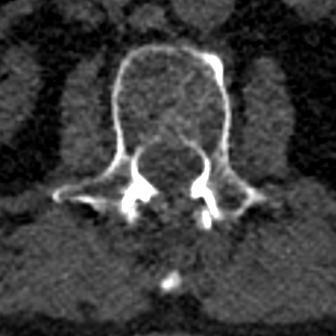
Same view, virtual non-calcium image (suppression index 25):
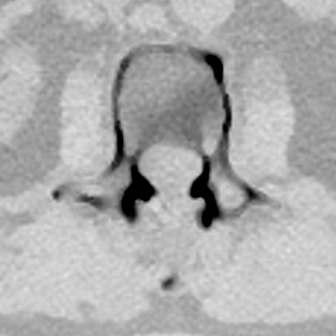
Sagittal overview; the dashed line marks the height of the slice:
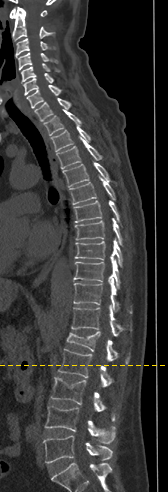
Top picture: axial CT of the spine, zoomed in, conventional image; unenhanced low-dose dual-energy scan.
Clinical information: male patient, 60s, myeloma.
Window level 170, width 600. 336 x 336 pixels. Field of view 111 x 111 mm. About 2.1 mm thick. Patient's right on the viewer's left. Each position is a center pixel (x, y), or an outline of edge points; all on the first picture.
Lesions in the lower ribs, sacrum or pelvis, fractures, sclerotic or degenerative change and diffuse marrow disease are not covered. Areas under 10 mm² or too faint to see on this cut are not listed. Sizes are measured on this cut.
The slice cuts parts of L1 and L2.
Findings:
1.5 x 0.8 cm focal osteolytic lesion, at center (132, 133). 1.5 x 0.7 cm focal osteolytic lesion, at center (210, 131).
Summary: two focal osteolytic lesions.